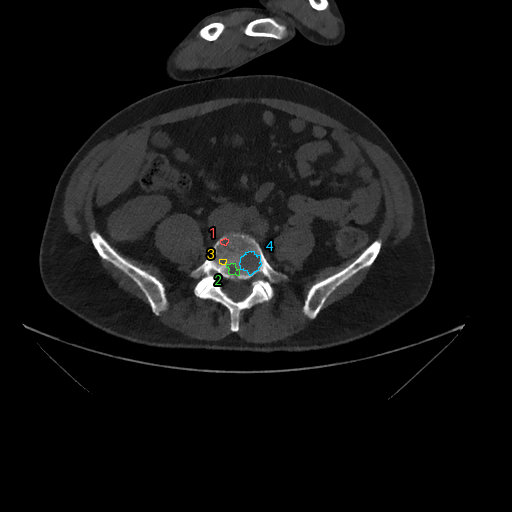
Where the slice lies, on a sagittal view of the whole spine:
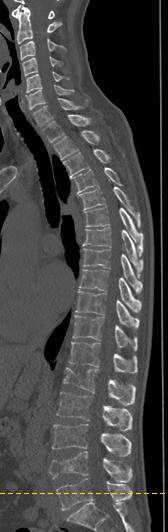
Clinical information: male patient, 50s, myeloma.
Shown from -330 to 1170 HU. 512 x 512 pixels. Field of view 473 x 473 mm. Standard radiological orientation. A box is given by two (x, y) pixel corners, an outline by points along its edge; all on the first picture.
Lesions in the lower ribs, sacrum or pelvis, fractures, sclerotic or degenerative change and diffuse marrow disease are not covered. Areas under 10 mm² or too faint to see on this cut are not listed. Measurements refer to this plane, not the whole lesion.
Top picture: transverse CT image of the body, virtual monoenergetic reconstruction at 40 keV; non-contrast, dual-layer spectral CT.
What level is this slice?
Level: L5.
The vertebra's cross-section is at (192, 234)-(285, 330).
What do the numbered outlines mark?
1. 0.7 x 0.5 cm focal osteolytic lesion, at (221, 239)-(227, 244).
2. 1.4 x 0.9 cm focal osteolytic lesion, at (227, 264)-(238, 274).
3. 0.6 x 0.4 cm focal osteolytic lesion, at (220, 260)-(225, 263).
4. 2.1 x 1.8 cm focal osteolytic lesion, outline (249, 252) (253, 252) (253, 254) (257, 258) (259, 256) (258, 263) (260, 263) (257, 269) (250, 274) (247, 269) (244, 269) (243, 267) (241, 268) (240, 264) (241, 258) (246, 255) (246, 253).